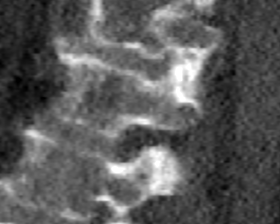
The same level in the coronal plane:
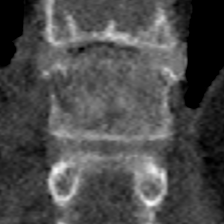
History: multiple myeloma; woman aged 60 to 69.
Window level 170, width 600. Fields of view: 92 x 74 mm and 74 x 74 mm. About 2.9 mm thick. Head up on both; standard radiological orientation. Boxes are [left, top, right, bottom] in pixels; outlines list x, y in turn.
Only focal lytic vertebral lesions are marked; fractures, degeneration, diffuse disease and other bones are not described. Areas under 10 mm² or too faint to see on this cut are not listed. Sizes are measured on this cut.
Two enlarged CT reformats of a vertebra, sagittal then coronal, monoenergetic 120 keV image; non-contrast, dual-layer spectral CT.
The pictures show the thoracic and lumbar spine.
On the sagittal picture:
Lytic lesion, partly shown, in 2 parts, [99, 0, 159, 46] and [171, 21, 196, 43]. 15 x 10 mm lytic lesion, at [85, 74, 120, 111]. 9 x 6 mm lytic lesion, at [130, 94, 157, 113]. Lytic lesion, 27 x 19 mm, outline [54, 148, 91, 159, 98, 167, 98, 176, 110, 184, 109, 188, 104, 187, 98, 194, 87, 196, 89, 210, 83, 214, 70, 206, 69, 194, 81, 180, 74, 178, 66, 165, 60, 169, 53, 189, 44, 197, 38, 195, 34, 200, 30, 198, 37, 175, 35, 169, 45, 162].
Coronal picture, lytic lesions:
Partly shown lytic lesion, outline [55, 0, 163, 0, 164, 6, 157, 5, 151, 22, 135, 34, 120, 32, 113, 19, 101, 30, 85, 32, 79, 30, 75, 19, 68, 14, 68, 37, 60, 38, 55, 35, 57, 26, 52, 17]. Lytic lesion, 21 x 14 mm, outline [92, 59, 99, 59, 97, 66, 106, 70, 109, 79, 105, 85, 97, 82, 94, 90, 88, 90, 85, 85, 70, 86, 69, 90, 74, 92, 74, 95, 69, 98, 69, 101, 74, 106, 70, 112, 67, 112, 60, 107, 57, 97, 46, 81, 54, 72, 59, 72, 65, 77, 73, 76, 72, 82, 74, 83, 78, 79, 77, 75, 82, 75, 93, 62].
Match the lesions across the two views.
The lesion at [85, 74, 120, 111] (sagittal) is the one at [46, 59, 109, 112] (coronal): 12 mm front to back, 21 mm side to side, 18 mm tall.